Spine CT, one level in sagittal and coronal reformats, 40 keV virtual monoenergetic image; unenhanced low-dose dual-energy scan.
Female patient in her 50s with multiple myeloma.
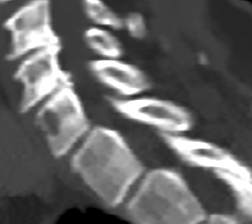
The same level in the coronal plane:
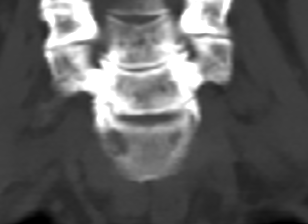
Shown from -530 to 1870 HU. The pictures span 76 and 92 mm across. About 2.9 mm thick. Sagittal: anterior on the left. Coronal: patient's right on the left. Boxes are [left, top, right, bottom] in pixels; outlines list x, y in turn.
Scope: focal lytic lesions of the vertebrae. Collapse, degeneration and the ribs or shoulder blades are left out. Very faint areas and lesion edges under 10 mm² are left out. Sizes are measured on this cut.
Cervical and thoracic spine.
Centered on C7. Neighbors in view: C4, C5, C6, T1, T2 and T3.
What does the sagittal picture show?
0.7 x 0.4 cm focal osteolytic lesion, at [44, 111, 57, 133].
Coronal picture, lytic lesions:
0.8 x 0.5 cm focal osteolytic lesion, at [107, 130, 128, 152].
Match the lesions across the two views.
The lesion at [44, 111, 57, 133] (sagittal) is the one at [107, 130, 128, 152] (coronal).